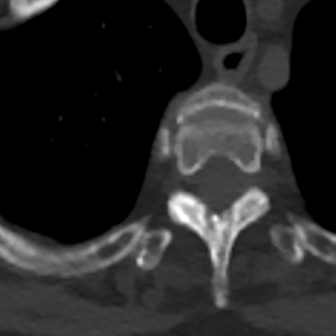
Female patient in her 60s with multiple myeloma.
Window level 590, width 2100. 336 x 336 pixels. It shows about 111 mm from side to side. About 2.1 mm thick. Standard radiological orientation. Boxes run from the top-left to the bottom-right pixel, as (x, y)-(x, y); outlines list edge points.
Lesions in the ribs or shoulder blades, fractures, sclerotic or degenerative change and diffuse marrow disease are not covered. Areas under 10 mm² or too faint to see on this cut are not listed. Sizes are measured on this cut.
Transverse CT image centered on the spine, monoenergetic 40 keV image; unenhanced low-dose dual-energy scan.
Thoracic spine.
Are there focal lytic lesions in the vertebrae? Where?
No lytic lesion is recorded on this cut.